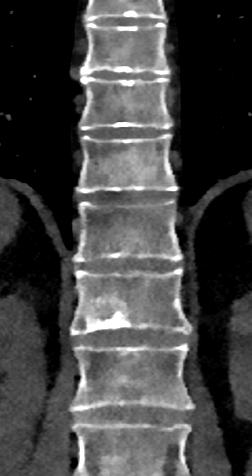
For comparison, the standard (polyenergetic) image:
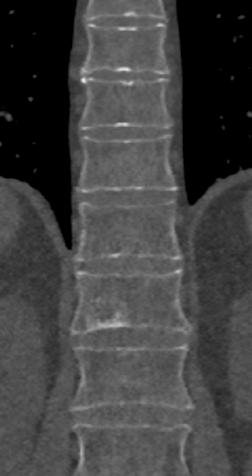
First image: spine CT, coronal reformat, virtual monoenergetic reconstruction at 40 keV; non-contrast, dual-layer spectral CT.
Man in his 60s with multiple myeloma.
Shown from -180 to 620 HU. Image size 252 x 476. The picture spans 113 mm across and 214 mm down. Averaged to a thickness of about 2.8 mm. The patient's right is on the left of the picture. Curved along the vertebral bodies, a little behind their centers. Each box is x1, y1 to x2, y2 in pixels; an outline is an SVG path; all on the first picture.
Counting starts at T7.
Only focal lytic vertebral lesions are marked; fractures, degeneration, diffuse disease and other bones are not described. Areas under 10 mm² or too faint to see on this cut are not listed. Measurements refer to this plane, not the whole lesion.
Vertebrae in view: T7 to L2.
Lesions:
| Finding | Size | Location |
|---|---|---|
| lytic lesion | 6 mm | x1=93 y1=35 x2=100 y2=47 |
| lytic lesion | 10 mm | x1=87 y1=144 x2=108 y2=157 |
| lytic lesion | 6 mm | x1=78 y1=318 x2=85 y2=328 |
| lytic lesion | 12 mm | x1=87 y1=354 x2=106 y2=378 |
| lytic lesion | partly shown | x1=85 y1=458 x2=100 y2=475 |
| lytic lesion | partly shown | x1=162 y1=445 x2=179 y2=475 |